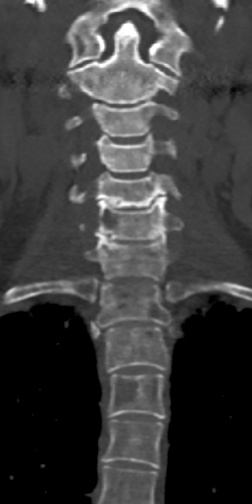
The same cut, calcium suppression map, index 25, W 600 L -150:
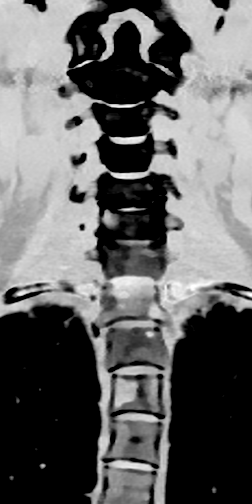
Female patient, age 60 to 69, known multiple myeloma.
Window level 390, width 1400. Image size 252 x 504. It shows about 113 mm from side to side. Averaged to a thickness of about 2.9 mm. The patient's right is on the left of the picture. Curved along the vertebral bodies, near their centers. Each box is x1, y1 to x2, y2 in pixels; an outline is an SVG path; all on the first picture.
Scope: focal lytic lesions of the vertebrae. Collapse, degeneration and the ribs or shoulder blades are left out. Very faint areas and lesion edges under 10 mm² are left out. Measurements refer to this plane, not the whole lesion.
Top picture: coronal reconstruction of a spine CT, conventional reconstruction; low-dose, no contrast.
The image shows C1 to T5.
Levels:
C1: x1=67 y1=15 x2=192 y2=76
C2: x1=58 y1=21 x2=179 y2=103
C3: x1=65 y1=101 x2=179 y2=137
C4: x1=71 y1=134 x2=175 y2=171
C5: x1=69 y1=172 x2=179 y2=206
C6: x1=79 y1=197 x2=183 y2=239
C7: x1=87 y1=235 x2=169 y2=279
T1: x1=97 y1=283 x2=170 y2=326
T2: x1=104 y1=327 x2=170 y2=370
T3: x1=108 y1=375 x2=165 y2=418
T4: x1=102 y1=420 x2=163 y2=467
T5: x1=97 y1=465 x2=157 y2=503
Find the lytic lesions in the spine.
9 mm osteolytic lesion, at x1=102 y1=210 x2=116 y2=227. 7 mm osteolytic lesion, at x1=115 y1=288 x2=128 y2=297. 6 mm osteolytic lesion, at x1=149 y1=305 x2=159 y2=317. Osteolytic lesion, 14 mm, at x1=115 y1=379 x2=137 y2=405. Osteolytic lesion, 10 mm, at x1=150 y1=380 x2=157 y2=401.
Total: five osteolytic lesions. Largest: 14 mm.